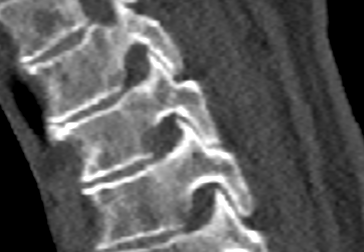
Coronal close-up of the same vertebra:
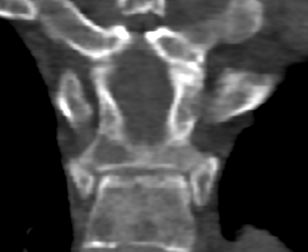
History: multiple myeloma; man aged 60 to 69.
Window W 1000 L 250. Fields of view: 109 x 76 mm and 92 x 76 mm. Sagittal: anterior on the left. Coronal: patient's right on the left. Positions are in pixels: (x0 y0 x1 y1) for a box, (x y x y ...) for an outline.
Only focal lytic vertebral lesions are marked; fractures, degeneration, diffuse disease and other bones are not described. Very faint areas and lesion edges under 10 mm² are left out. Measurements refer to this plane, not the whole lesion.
Sagittal and coronal CT close-ups of one vertebra, conventional reconstruction; low-dose technique without contrast.
Thoracic spine.
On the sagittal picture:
[{"label": "lytic lesion", "size": "10 x 8 mm", "location": "(33 9 64 36)", "density": "attenuation near 70 HU"},
{"label": "lytic lesion", "size": "4 x 4 mm", "location": "(101 153 113 167)"},
{"label": "lytic lesion", "size": "9 x 6 mm", "location": "(141 127 167 152)", "density": "attenuation near 60 HU"},
{"label": "lytic lesion", "size": "9 x 4 mm", "location": "(137 201 156 225)"}]
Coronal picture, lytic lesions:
[{"label": "lytic lesion", "size": "10 x 8 mm", "location": "(94 136 127 163)", "density": "attenuation near 80 HU"},
{"label": "lytic lesion", "size": "9 x 6 mm", "location": "(90 212 111 240)"},
{"label": "lytic lesion", "size": "7 x 6 mm", "location": "(133 220 155 241)"}]
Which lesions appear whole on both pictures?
The lesion at (141 127 167 152) (sagittal) is the one at (94 136 127 163) (coronal): 8 mm front to back, 10 mm side to side, 8 mm tall.
The lesion at (137 201 156 225) (sagittal) is the one at (90 212 111 240) (coronal): 6 mm front to back, 6 mm side to side, 8 mm tall.